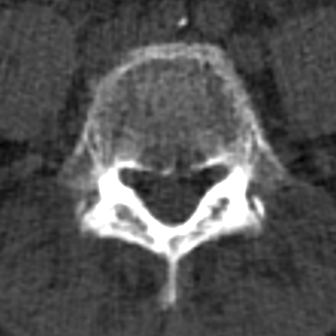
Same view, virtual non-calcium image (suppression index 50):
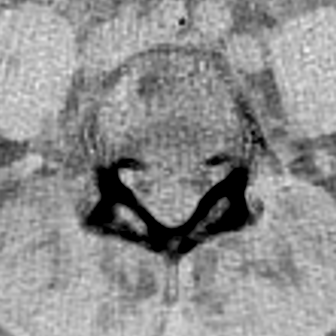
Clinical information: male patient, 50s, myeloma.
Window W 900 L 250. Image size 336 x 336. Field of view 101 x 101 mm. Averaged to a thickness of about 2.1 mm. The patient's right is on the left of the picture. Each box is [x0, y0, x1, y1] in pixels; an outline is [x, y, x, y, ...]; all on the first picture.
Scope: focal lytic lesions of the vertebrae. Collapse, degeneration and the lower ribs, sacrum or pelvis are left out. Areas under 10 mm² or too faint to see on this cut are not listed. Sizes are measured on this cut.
Top picture: transverse CT image centered on the spine, conventional reconstruction; non-contrast, dual-layer spectral CT.
The slice lies in the lumbar spine.
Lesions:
Lytic lesion, 18 x 9 mm, at [145, 144, 205, 173]; attenuation near 40 HU.